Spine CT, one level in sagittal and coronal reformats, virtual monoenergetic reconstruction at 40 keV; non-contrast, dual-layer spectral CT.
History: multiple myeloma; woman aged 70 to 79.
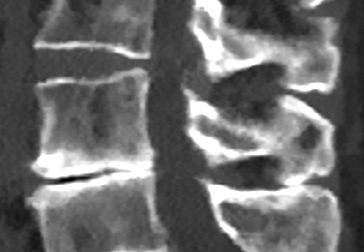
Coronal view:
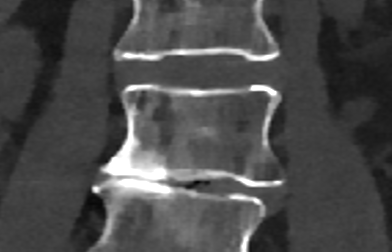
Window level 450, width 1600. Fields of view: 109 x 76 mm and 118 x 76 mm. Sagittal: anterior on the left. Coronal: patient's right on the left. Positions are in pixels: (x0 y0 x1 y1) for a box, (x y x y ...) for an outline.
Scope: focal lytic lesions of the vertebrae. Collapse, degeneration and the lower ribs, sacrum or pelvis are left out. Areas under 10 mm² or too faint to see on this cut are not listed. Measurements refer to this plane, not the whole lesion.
The pictures show the lumbar spine.
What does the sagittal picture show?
[{"label": "focal lytic lesion", "size": "partly shown", "location": "(68 0 100 28)"},
{"label": "focal lytic lesion", "size": "1.6 x 0.8 cm", "location": "(81 85 108 138)"},
{"label": "focal lytic lesion", "size": "0.6 x 0.4 cm", "location": "(304 127 317 146)"}]
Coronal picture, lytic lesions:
[{"label": "focal lytic lesion", "size": "partly shown", "location": "(160 0 179 12)"},
{"label": "focal lytic lesion", "size": "1.6 x 0.6 cm", "location": "in 2 parts (size of the first), (153 93 174 146) and (131 91 146 109)"},
{"label": "focal lytic lesion", "size": "0.6 x 0.5 cm", "location": "(264 163 281 180)"}]